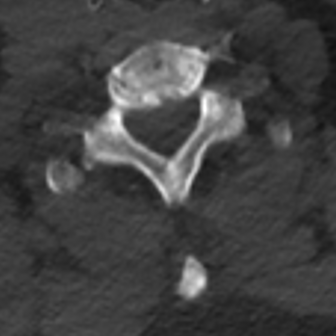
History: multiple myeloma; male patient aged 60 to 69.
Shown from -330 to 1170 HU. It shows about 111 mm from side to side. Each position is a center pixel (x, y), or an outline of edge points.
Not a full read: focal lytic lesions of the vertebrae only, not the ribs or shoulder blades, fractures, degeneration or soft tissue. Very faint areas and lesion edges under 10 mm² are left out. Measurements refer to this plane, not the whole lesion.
Transverse CT image centered on the spine, conventional reconstruction; low-dose, no contrast.
Cervical and thoracic spine.
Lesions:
No focal lytic lesion is marked on this image.